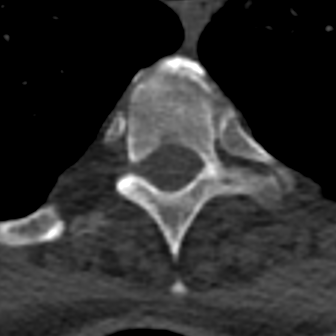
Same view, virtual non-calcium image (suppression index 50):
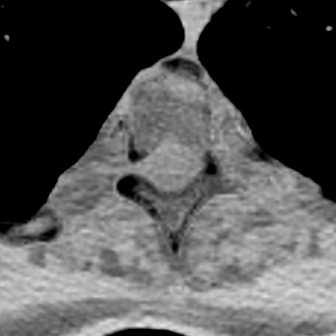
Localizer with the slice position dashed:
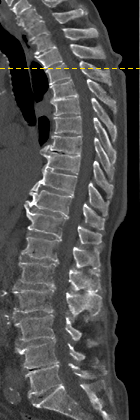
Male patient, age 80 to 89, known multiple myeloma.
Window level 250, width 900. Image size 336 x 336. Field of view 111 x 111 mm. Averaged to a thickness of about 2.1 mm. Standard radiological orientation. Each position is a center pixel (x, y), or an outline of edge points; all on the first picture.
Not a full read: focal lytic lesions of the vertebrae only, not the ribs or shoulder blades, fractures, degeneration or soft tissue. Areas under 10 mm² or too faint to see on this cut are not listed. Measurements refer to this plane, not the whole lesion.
Top picture: transverse CT image centered on the spine, standard (polyenergetic) image; low-dose, no contrast.
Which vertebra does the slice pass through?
Levels in the slice: T2, T3 and T4.
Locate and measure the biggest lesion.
No lytic lesion was outlined on this cut.